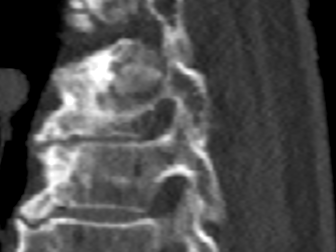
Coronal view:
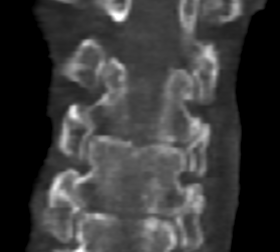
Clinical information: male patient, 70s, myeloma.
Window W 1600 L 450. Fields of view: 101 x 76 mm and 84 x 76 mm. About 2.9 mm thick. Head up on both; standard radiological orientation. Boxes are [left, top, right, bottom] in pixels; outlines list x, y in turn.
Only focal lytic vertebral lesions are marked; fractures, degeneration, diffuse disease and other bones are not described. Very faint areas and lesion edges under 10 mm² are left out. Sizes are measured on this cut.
Spine CT, one level in sagittal and coronal reformats, conventional image; low-dose, no contrast.
Thoracic spine.
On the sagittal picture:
8 by 7 mm focal osteolytic lesion, at [132, 111, 156, 135].
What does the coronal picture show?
Focal osteolytic lesion, 8 by 5 mm, at [92, 107, 112, 130]. Focal osteolytic lesion, 5 by 4 mm, at [164, 190, 179, 206].
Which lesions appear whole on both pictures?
Sagittal [132, 111, 156, 135] matches coronal [92, 107, 112, 130]; AP 7 mm, transverse 6 mm, craniocaudal 7 mm.